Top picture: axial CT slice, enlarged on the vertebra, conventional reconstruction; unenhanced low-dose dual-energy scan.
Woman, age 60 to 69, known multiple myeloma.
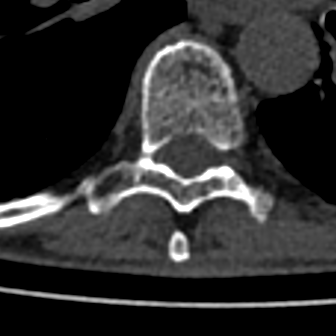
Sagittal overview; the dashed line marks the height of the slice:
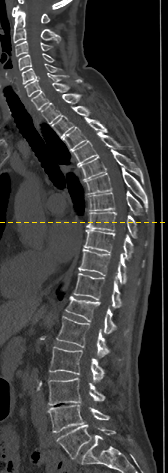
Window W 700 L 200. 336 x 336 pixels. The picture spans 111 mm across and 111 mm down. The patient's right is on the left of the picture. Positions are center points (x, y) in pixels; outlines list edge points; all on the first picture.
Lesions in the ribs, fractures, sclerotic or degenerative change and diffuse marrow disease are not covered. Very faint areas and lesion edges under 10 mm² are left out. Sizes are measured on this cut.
Levels in the slice: T7 and T8.
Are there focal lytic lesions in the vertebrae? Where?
21 by 8 mm osteolytic lesion, outline (161, 58) (165, 59) (166, 68) (175, 61) (190, 60) (215, 70) (218, 76) (208, 77) (192, 68) (189, 70) (187, 81) (184, 82) (181, 76) (178, 83) (170, 83) (166, 77) (161, 77) (157, 73) (157, 65).
Summary: one osteolytic lesion.